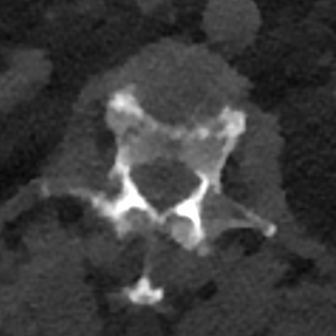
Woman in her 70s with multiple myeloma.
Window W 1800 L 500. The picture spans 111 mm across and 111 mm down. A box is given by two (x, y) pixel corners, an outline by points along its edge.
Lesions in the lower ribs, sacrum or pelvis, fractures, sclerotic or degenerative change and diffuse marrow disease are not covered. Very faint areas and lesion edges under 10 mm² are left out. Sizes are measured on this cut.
Transverse CT image centered on the spine, monoenergetic 40 keV image; non-contrast, dual-layer spectral CT.
The slice lies in the lumbar spine.
The slice cuts parts of L1 and L2.
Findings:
No focal lytic lesion is marked on this image.